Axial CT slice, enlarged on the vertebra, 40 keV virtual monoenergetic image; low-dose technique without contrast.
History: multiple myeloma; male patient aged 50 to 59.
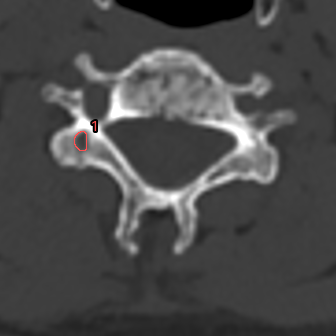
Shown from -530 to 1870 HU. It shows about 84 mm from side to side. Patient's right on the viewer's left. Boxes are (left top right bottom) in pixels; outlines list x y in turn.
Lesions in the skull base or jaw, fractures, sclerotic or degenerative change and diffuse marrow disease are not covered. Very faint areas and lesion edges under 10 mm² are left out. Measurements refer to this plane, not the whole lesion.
Cervical spine.
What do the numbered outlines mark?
1. Focal lytic lesion, 4 mm, at (75 132 85 149).